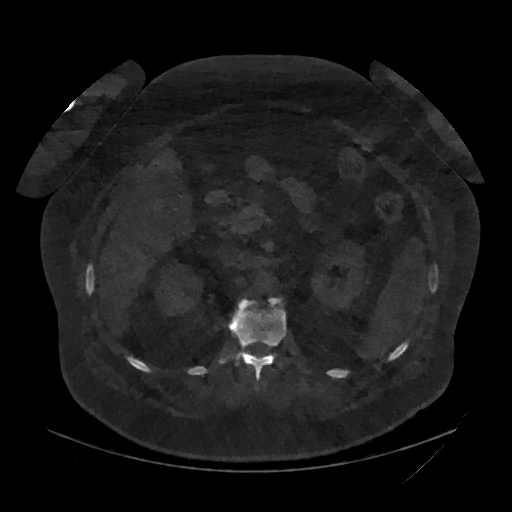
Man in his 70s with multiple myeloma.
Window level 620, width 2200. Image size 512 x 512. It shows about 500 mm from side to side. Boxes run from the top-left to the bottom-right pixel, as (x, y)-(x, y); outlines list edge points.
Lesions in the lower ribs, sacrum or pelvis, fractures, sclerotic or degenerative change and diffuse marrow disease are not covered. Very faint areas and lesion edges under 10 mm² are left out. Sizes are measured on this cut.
Transverse CT image of the body, 40 keV virtual monoenergetic image; unenhanced low-dose dual-energy scan.
Lumbar spine.
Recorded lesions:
No focal lytic lesion is marked on this image.